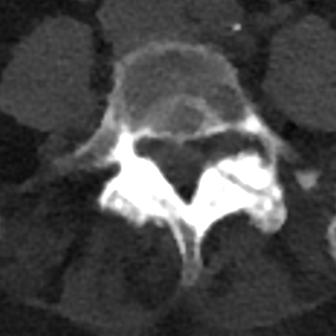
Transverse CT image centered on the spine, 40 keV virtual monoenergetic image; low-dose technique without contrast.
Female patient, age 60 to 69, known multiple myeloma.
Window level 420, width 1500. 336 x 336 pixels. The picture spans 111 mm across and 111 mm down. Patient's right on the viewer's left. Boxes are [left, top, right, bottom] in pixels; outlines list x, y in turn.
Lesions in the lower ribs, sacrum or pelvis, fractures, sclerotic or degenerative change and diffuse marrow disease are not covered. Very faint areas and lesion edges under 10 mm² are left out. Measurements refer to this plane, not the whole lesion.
Lumbar spine.
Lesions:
Focal lytic lesion, 12 by 9 mm, at [206, 85, 237, 119].
In all, one focal lytic lesion on this image.